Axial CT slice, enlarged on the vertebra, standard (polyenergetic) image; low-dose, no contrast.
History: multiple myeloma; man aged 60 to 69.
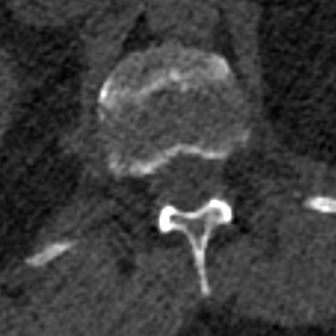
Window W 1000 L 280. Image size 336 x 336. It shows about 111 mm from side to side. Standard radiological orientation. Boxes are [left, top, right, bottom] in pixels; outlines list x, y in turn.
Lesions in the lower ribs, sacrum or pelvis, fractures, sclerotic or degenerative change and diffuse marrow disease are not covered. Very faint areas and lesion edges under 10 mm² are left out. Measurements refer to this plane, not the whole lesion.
Region: thoracic and lumbar spine.
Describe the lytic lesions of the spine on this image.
No lytic lesion was outlined on this cut.